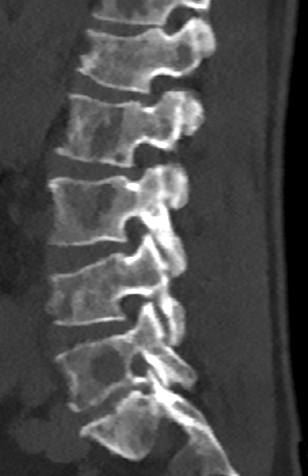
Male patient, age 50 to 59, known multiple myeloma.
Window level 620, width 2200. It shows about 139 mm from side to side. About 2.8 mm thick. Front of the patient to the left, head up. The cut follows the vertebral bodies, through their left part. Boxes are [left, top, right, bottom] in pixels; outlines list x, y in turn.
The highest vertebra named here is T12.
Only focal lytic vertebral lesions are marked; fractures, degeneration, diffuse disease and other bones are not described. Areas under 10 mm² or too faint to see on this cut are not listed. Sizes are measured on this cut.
Sagittal reconstruction of a spine CT, 40 keV virtual monoenergetic image; unenhanced low-dose dual-energy scan.
Levels shown: T12 to L5.
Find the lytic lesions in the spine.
Partly shown focal osteolytic lesion, at [117, 0, 146, 17]. Focal osteolytic lesion, 7 x 6 mm, at [177, 45, 190, 59]. 26 x 16 mm focal osteolytic lesion, at [84, 108, 122, 156]. Focal osteolytic lesion, 4 x 3 mm, at [115, 155, 124, 161]. Focal osteolytic lesion, 23 x 16 mm, outline [104, 184, 109, 184, 114, 189, 110, 197, 112, 205, 107, 211, 99, 214, 95, 228, 85, 228, 78, 220, 80, 211, 71, 204, 71, 201, 73, 199, 91, 201, 98, 192, 98, 187]. 11 x 8 mm focal osteolytic lesion, at [55, 297, 71, 319]. Focal osteolytic lesion, 7 x 4 mm, at [74, 394, 83, 408]. 16 x 15 mm focal osteolytic lesion, at [90, 349, 124, 384].
Summary: eight focal osteolytic lesions.